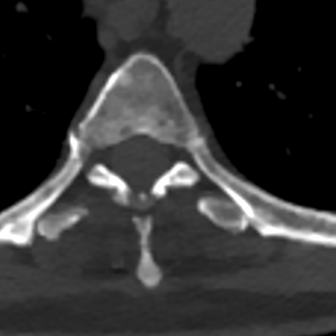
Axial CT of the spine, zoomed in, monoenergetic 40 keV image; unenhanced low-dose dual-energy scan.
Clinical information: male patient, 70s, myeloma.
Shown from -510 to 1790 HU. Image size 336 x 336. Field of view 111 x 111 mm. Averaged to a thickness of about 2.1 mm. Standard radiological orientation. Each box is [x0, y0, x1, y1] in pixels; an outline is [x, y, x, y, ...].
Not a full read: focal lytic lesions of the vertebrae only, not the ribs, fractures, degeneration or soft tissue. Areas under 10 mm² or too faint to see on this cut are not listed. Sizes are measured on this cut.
The slice lies in the thoracic spine.
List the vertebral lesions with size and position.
No lytic lesion is recorded on this cut.